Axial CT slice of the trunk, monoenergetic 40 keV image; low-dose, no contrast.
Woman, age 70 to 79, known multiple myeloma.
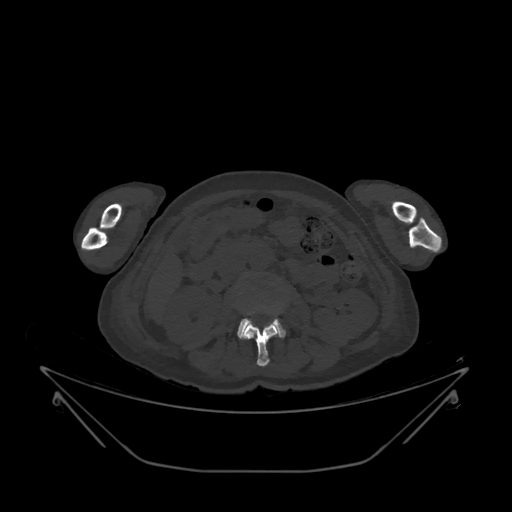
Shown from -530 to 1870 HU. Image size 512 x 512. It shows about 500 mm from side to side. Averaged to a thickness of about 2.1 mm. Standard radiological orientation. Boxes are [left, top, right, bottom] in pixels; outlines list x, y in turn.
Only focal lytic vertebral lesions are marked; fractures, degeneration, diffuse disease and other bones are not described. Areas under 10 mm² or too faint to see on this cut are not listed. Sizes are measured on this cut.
Region: lumbar spine.
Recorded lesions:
No lytic lesion is recorded on this cut.